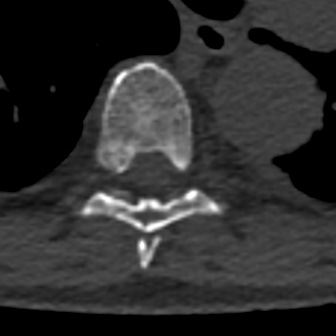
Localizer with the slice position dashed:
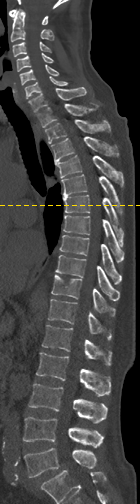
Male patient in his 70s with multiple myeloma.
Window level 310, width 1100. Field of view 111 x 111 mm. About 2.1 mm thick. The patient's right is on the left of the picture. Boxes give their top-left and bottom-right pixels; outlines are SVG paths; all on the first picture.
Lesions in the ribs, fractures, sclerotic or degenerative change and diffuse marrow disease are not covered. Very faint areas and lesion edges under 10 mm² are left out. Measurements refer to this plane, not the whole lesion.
First image: transverse CT image centered on the spine, standard (polyenergetic) image; low-dose technique without contrast.
The slice cuts parts of T5 and T6.
Vertebra: x1=82 y1=61 x2=222 y2=231.
Lesions:
No focal lytic lesion is marked on this image.